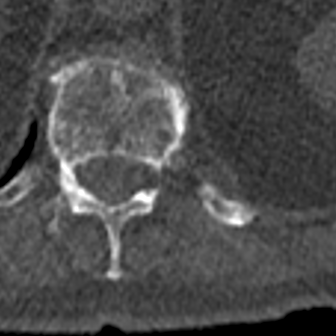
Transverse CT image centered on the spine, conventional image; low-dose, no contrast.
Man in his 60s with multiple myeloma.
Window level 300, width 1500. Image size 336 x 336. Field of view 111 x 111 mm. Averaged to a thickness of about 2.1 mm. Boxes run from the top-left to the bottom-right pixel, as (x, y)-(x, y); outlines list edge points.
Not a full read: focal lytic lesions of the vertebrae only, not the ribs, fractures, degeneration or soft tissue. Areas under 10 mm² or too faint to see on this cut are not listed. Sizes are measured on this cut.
Thoracic spine.
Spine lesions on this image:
7 x 5 mm osteolytic lesion, at (105, 128)-(120, 149). Osteolytic lesion, 8 x 6 mm, at (126, 74)-(147, 93). 5 x 3 mm osteolytic lesion, at (158, 131)-(171, 140).
Total: three osteolytic lesions.